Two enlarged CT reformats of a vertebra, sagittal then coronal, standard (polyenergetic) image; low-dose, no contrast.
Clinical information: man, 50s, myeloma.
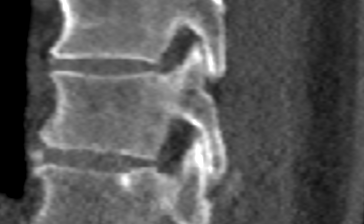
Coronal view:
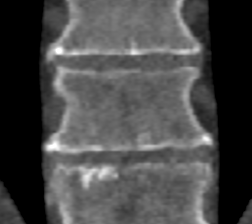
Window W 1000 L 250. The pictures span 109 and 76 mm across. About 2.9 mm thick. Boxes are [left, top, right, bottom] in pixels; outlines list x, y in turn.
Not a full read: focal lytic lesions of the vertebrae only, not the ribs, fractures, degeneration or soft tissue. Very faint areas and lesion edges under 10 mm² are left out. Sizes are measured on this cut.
The pictures show the thoracic spine.
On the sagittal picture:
- Focal osteolytic lesion, 1.0 x 0.8 cm, at [106, 81, 137, 110].
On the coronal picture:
- Focal osteolytic lesion, 1.4 x 0.9 cm, at [67, 77, 112, 106].
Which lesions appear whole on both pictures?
The lesion at [106, 81, 137, 110] (sagittal) is the one at [67, 77, 112, 106] (coronal): 9 mm front to back, 14 mm side to side, 9 mm tall.